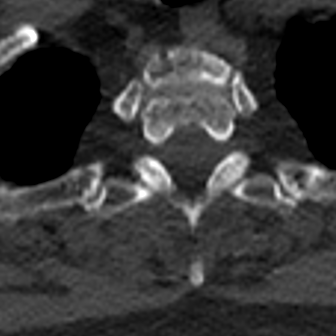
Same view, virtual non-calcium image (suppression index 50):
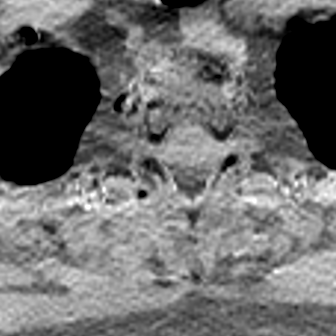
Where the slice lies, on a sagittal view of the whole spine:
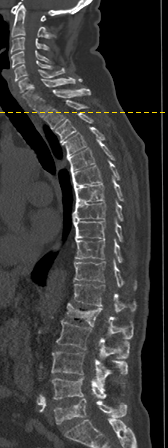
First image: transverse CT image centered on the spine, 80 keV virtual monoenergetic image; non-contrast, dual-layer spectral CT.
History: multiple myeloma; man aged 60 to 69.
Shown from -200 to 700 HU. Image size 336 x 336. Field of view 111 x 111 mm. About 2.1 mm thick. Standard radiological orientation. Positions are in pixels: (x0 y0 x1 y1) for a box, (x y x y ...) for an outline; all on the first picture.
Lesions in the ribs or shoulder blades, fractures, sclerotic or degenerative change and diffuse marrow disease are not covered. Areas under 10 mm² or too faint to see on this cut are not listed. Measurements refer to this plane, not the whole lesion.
Levels in the slice: T1, T2 and T3.
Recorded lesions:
8 x 5 mm focal lytic lesion, at (148 58 173 79).
Total: one focal lytic lesion.